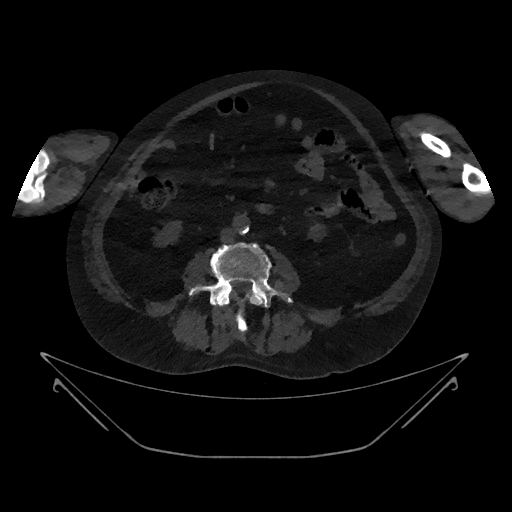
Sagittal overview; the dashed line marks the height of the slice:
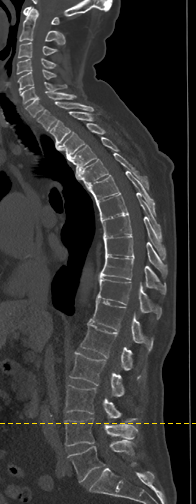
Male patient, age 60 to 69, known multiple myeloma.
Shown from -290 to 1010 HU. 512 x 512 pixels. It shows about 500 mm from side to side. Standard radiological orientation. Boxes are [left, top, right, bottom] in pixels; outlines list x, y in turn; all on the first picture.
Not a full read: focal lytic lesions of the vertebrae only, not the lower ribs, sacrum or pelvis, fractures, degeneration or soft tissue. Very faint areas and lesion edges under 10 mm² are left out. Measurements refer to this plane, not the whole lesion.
Top picture: CT, axial slice, full field of view, monoenergetic 40 keV image; unenhanced low-dose dual-energy scan.
The slice cuts parts of L3 and L4.
L4 lies at [189, 243, 291, 306].
Findings:
No lytic lesion was outlined on this cut.